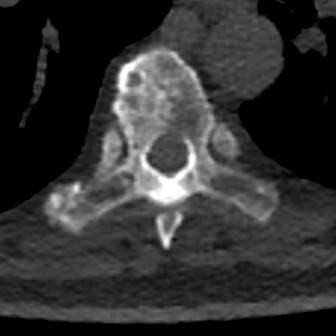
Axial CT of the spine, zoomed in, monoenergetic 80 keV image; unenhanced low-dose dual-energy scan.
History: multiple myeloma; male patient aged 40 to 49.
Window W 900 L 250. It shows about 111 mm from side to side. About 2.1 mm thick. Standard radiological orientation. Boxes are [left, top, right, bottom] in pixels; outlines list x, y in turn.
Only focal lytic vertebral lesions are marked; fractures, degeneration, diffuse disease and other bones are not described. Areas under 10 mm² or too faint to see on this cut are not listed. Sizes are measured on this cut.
Region: thoracic spine.
The slice cuts parts of T6 and T7.
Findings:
1.4 x 0.9 cm osteolytic lesion, at [168, 97, 198, 136].
Total: one osteolytic lesion.